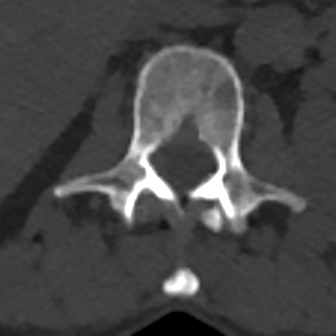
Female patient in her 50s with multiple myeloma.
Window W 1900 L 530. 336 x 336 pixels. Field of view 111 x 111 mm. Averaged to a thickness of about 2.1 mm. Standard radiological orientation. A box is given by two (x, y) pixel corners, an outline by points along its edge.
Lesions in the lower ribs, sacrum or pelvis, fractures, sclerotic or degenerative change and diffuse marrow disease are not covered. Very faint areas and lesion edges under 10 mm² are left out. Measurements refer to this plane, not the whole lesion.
Transverse CT image centered on the spine, monoenergetic 40 keV image; unenhanced low-dose dual-energy scan.
The slice lies in the lumbar spine.
Vertebra: (54, 46)-(305, 226).
Lesions:
Osteolytic lesion, 9 x 6 mm, at (217, 79)-(234, 106).
In all, one osteolytic lesion on this image.